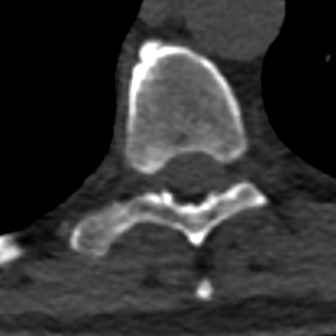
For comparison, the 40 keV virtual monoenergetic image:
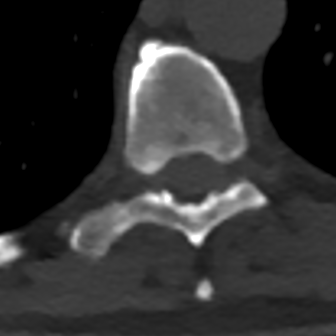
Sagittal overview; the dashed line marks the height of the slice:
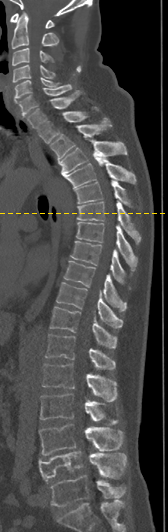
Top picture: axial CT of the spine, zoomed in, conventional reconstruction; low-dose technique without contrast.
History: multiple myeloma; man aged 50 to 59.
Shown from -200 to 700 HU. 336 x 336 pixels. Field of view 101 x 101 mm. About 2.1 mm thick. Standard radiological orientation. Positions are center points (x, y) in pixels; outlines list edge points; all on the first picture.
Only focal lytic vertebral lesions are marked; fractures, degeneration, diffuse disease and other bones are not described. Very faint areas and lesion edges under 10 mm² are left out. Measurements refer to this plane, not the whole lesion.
The slice passes through T6.
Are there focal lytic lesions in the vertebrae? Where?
No focal lytic lesion is marked on this image.